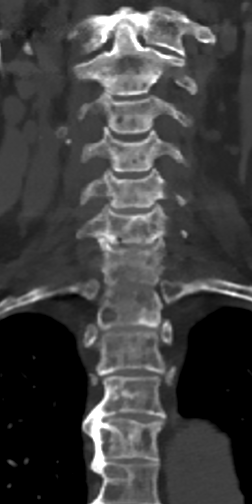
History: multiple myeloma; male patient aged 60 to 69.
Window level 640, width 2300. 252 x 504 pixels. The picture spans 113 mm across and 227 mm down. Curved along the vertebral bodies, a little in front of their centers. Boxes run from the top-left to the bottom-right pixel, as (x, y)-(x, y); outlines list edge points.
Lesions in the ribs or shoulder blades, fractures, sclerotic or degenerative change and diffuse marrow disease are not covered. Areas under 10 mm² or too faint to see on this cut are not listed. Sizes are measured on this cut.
Coronal reconstruction of a spine CT, virtual monoenergetic reconstruction at 40 keV; unenhanced low-dose dual-energy scan.
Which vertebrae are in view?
Vertebrae in view: C1 to T5.
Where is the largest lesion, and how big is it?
1.3 x 0.8 cm lytic lesion, at (115, 55)-(142, 72).
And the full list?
- 1.3 x 0.8 cm lytic lesion, at (115, 55)-(142, 72).
- 0.6 x 0.4 cm lytic lesion, at (111, 219)-(119, 230).
- 0.9 x 0.6 cm lytic lesion, at (130, 221)-(149, 235).
- 0.8 x 0.7 cm lytic lesion, at (100, 308)-(116, 322).
- 0.4 x 0.3 cm lytic lesion, at (146, 339)-(154, 345).
- 1.0 x 0.6 cm lytic lesion, at (137, 429)-(151, 450).
- 1.0 x 0.7 cm lytic lesion, in 2 parts (size of the first), (104, 484)-(125, 500) and (134, 480)-(142, 488).